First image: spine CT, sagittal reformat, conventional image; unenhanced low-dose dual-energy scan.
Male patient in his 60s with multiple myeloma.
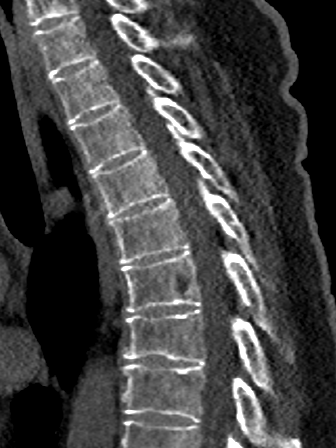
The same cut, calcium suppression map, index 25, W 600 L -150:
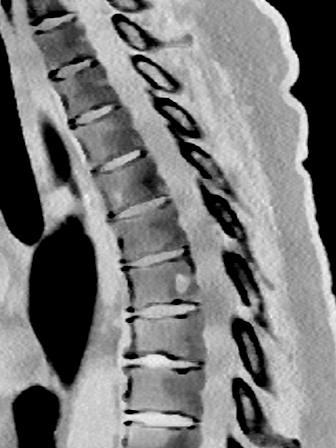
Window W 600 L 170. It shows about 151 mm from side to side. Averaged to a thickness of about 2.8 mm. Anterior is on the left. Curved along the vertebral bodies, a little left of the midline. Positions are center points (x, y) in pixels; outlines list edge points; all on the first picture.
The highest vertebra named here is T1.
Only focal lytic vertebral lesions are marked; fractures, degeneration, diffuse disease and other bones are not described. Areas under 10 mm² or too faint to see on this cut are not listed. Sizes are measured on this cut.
Levels shown: T1 to T10.
Recorded lesions:
| Label | Size on this cut | Position |
|---|---|---|
| lytic lesion | 6 x 3 mm | center (115, 192) |
| lytic lesion | 9 x 6 mm | center (182, 284) |